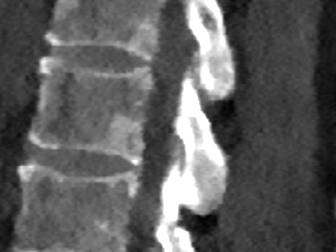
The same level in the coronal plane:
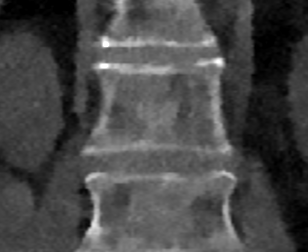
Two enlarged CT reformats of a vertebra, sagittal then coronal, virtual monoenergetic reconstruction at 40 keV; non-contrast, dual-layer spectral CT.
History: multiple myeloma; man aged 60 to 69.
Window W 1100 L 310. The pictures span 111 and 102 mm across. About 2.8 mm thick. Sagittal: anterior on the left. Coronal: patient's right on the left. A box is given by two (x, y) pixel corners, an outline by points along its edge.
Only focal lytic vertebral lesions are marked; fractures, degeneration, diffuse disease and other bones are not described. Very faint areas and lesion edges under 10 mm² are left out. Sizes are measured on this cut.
The pictures show the thoracic and lumbar spine.
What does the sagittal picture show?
| Finding | Size | Location |
|---|---|---|
| lytic lesion | 16 mm | outline (67, 73) (73, 74) (74, 81) (68, 84) (68, 98) (73, 102) (70, 106) (70, 117) (63, 121) (59, 119) (60, 107) (63, 103) (63, 91) (60, 85) (66, 81) |
| lytic lesion | 7 mm | (39, 177)-(51, 196) |
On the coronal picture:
| Finding | Size | Location |
|---|---|---|
| lytic lesion | partly visible | (128, 0)-(150, 26) |
| lytic lesion | 8 mm | (111, 105)-(124, 128) |
| lytic lesion | 16 mm | seen as 2 separate areas, of which the first was measured, (170, 74)-(190, 122) and (194, 80)-(207, 96) |
| lytic lesion | 7 mm | (100, 214)-(120, 221) |
| lytic lesion | 8 mm | (109, 183)-(130, 208) |
| lytic lesion | 11 mm | (190, 198)-(222, 215) |
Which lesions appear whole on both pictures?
The lesion at (39, 177)-(51, 196) (sagittal) is the one at (190, 198)-(222, 215) (coronal): 4 mm front to back, 11 mm side to side, 6 mm tall.